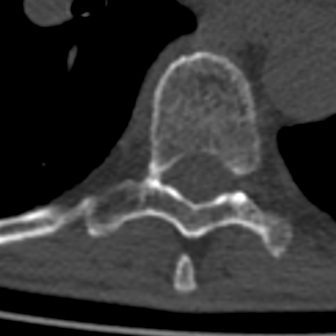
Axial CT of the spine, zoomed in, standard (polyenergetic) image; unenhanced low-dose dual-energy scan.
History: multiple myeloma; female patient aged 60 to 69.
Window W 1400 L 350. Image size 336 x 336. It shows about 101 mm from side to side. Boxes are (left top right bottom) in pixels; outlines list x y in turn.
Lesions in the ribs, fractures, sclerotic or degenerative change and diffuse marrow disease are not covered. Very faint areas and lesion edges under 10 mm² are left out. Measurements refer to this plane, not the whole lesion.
Thoracic spine.
Levels in the slice: T7 and T8.
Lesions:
- 10 mm focal osteolytic lesion, outline (197 75 223 77 228 81 228 86 222 90 216 85 208 85 204 92 199 87).